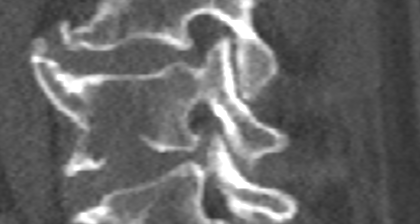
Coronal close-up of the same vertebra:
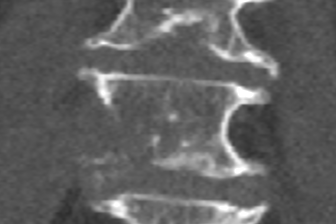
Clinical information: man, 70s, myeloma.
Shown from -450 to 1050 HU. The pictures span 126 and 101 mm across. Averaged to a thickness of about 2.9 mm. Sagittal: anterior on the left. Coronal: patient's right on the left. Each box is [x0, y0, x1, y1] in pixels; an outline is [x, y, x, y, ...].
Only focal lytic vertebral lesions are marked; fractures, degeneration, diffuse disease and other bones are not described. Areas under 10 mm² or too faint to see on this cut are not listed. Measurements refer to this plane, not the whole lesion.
Sagittal and coronal CT close-ups of one vertebra, conventional reconstruction; non-contrast, dual-layer spectral CT.
The pictures show the lumbar spine.
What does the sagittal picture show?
- Osteolytic lesion, partly visible, at [119, 0, 184, 29].
- Osteolytic lesion, 25 by 21 mm, outline [110, 81, 129, 81, 131, 94, 147, 99, 151, 128, 157, 132, 153, 136, 140, 134, 141, 144, 115, 159, 97, 158, 87, 151, 90, 132, 96, 127, 89, 117, 96, 109, 100, 90].
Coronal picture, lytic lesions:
Osteolytic lesion, partly visible, at [134, 0, 168, 21].
Osteolytic lesion, 35 by 24 mm, outline [123, 80, 130, 81, 142, 98, 157, 101, 159, 109, 154, 120, 178, 123, 183, 130, 199, 119, 192, 108, 196, 91, 215, 87, 211, 100, 217, 103, 220, 117, 217, 129, 210, 135, 201, 131, 183, 133, 177, 148, 167, 155, 160, 150, 160, 136, 156, 133, 146, 137, 146, 144, 152, 149, 149, 159, 131, 159, 119, 153, 114, 131, 118, 119, 114, 97].
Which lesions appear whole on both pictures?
The lesion at [87, 81, 157, 159] (sagittal) is the one at [114, 80, 220, 160] (coronal): 21 mm front to back, 32 mm side to side, 24 mm tall.